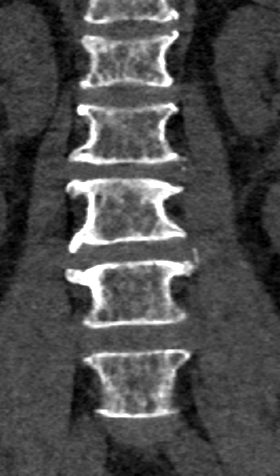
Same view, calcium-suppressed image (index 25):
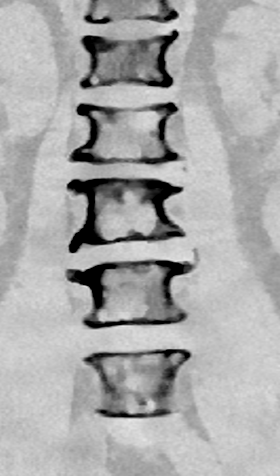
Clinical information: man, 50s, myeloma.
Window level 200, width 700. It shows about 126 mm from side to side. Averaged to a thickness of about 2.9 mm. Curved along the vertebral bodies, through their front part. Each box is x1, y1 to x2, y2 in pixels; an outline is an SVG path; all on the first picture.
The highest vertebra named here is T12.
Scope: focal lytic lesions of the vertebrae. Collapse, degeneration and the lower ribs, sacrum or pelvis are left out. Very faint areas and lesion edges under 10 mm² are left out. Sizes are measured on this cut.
Top picture: coronal CT reformat of the spine, conventional reconstruction; low-dose, no contrast.
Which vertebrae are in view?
The image shows T12 to L5.
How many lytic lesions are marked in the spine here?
Eleven osteolytic lesions.
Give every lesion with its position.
- Partly shown osteolytic lesion, at x1=142 y1=0 x2=158 y2=13.
- 4 x 3 mm osteolytic lesion, at x1=90 y1=75 x2=98 y2=83.
- 7 x 4 mm osteolytic lesion, in 2 parts (size of the first), x1=99 y1=53 x2=108 y2=68 and x1=116 y1=51 x2=126 y2=58.
- 7 x 5 mm osteolytic lesion, at x1=136 y1=65 x2=149 y2=76.
- 34 x 20 mm osteolytic lesion, outline M151 111L161 116L155 129L148 132L152 139L156 138L153 143L155 147L163 151L159 155H149L144 145L141 146L138 157H104L95 150L94 145L97 136L101 135L103 125H110L113 135L111 138L125 145L135 133L128 123H122L123 119Z.
- 26 x 21 mm osteolytic lesion, outline M127 191L138 198L136 203L139 206H149L155 209L153 227L144 234L130 225L123 235L109 239L104 236L103 226L111 222L102 220L98 216L101 209L106 206L108 198L122 204L125 199L122 195Z.
- 24 x 19 mm osteolytic lesion, outline M108 273H116L117 277L124 278L125 281L116 284L118 290L144 293L141 304L128 307L130 308L131 317L107 320L99 319L98 313L102 309L106 311L108 317H114L116 309L126 307L104 305L108 297L105 293L111 294L113 292L104 282Z.
- 7 x 2 mm osteolytic lesion, at x1=136 y1=279 x2=150 y2=284.
- 10 x 7 mm osteolytic lesion, in 5 parts (size of the first), x1=125 y1=374 x2=144 y2=389, x1=121 y1=396 x2=145 y2=411, x1=103 y1=359 x2=116 y2=384, x1=140 y1=354 x2=161 y2=367 and x1=122 y1=359 x2=133 y2=371.
- 6 x 5 mm osteolytic lesion, at x1=145 y1=399 x2=155 y2=412.
- 5 x 3 mm osteolytic lesion, at x1=171 y1=354 x2=180 y2=362.